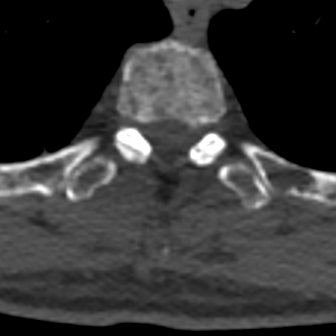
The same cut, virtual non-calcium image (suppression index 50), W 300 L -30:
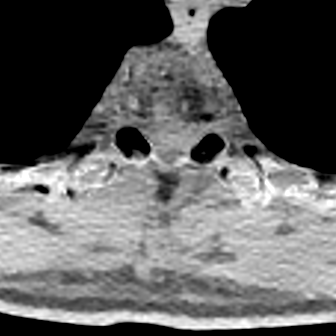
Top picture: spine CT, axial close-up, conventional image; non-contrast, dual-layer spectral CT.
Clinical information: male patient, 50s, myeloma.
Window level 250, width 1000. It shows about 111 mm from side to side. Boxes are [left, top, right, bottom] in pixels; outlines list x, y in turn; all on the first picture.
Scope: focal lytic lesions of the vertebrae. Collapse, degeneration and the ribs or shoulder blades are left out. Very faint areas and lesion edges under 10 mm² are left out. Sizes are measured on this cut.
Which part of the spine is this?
Thoracic spine.
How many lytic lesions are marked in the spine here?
Two focal osteolytic lesions.
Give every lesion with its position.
- 6 x 3 mm focal osteolytic lesion, at [129, 94, 137, 112].
- 5 x 3 mm focal osteolytic lesion, at [155, 105, 166, 118].